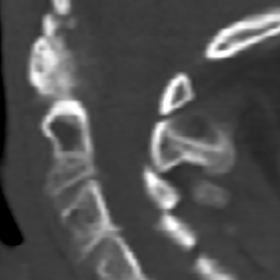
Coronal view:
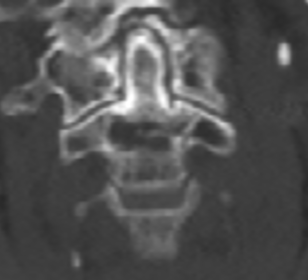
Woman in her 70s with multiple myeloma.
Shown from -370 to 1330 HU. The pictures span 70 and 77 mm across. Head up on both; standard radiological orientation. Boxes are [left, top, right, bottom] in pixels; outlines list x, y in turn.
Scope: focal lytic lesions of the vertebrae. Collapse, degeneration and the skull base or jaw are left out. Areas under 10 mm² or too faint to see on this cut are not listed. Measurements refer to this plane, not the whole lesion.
Two enlarged CT reformats of a vertebra, sagittal then coronal, conventional image; non-contrast, dual-layer spectral CT.
Region: cervical spine.
Centered on C2. Also in view: C1, C3, C4 and C5.
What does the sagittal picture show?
Focal osteolytic lesion, 8 x 5 mm, at [51, 120, 77, 150].
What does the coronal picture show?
- Focal osteolytic lesion, 15 x 8 mm, at [111, 118, 168, 150].
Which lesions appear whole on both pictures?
Sagittal [51, 120, 77, 150] matches coronal [111, 118, 168, 150]; AP 7 mm, transverse 14 mm, craniocaudal 8 mm.